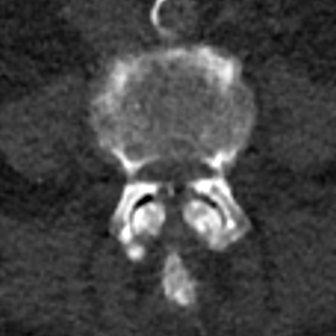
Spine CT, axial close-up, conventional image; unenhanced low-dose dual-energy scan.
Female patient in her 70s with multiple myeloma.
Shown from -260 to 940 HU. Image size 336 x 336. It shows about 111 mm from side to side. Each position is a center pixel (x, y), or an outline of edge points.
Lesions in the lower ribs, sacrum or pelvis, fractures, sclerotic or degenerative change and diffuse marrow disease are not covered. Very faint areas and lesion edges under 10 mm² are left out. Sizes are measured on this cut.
The slice lies in the lumbar spine.
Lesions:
No lytic lesion was outlined on this cut.